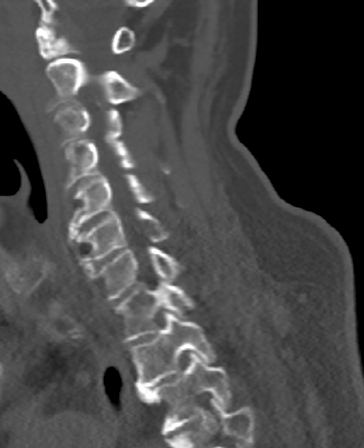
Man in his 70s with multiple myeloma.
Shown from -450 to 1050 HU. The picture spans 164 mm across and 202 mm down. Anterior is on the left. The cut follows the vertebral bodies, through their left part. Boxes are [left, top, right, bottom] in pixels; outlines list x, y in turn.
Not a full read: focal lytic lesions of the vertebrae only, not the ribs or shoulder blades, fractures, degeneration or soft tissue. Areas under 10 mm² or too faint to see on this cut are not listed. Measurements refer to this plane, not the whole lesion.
Spine CT, sagittal reformat, conventional reconstruction; unenhanced low-dose dual-energy scan.
Vertebrae in view: C1 to T4.
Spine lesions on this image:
0.4 x 0.3 cm focal lytic lesion, at [76, 146, 83, 154]. Focal lytic lesion, 0.8 x 0.6 cm, at [159, 347, 172, 362].
Total: two focal lytic lesions. The largest measures 0.8 x 0.6 cm.